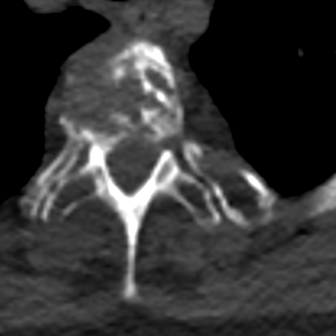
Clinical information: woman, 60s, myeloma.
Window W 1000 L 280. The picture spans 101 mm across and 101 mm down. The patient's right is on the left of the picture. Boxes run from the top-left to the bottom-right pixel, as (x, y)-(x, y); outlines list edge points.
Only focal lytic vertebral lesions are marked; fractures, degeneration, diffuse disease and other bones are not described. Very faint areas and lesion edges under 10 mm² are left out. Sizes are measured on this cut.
Spine CT, axial close-up, conventional image; low-dose technique without contrast.
The slice lies in the thoracic spine.
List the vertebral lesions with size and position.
2.3 x 1.5 cm osteolytic lesion, in 2 parts (size of the first), outline (131, 72) (140, 89) (155, 101) (140, 110) (140, 119) (133, 123) (123, 111) (113, 108) (113, 133) (95, 130) (89, 123) (82, 122) (80, 115) (92, 106) (106, 83) (121, 79) and (149, 72)-(173, 94); attenuation near 80 HU.
Total: one osteolytic lesion.